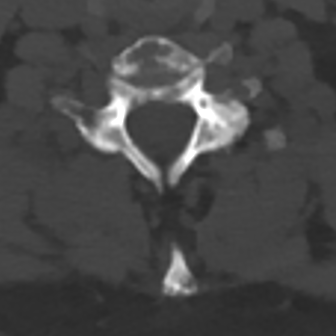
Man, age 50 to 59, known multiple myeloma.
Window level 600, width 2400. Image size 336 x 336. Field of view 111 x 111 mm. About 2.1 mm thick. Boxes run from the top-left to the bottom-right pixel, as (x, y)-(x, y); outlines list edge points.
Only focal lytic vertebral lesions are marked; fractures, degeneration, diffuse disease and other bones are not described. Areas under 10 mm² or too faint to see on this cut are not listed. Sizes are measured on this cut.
Axial CT of the spine, zoomed in, 40 keV virtual monoenergetic image; low-dose, no contrast.
Region: cervical and thoracic spine.
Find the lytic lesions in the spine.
| Label | Size on this cut | Position |
|---|---|---|
| lytic lesion | 13 x 8 mm | (129, 41)-(166, 67) |